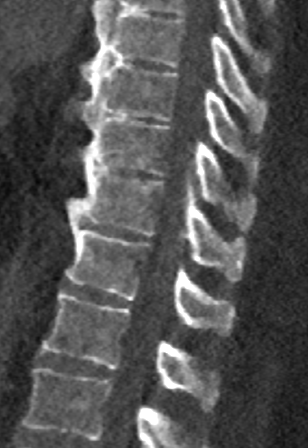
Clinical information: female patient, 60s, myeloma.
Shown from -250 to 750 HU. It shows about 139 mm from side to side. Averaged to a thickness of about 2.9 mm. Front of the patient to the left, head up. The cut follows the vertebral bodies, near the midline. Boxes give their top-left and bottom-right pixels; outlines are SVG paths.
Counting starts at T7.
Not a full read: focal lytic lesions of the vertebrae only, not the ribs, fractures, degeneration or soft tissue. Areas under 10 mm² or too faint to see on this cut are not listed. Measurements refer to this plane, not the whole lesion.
Spine CT, sagittal reformat, conventional reconstruction; non-contrast, dual-layer spectral CT.
Levels shown: T7 to L2.
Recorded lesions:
Focal osteolytic lesion, partly visible, at x1=110 y1=0 x2=119 y2=20.
Focal osteolytic lesion, 6 x 3 mm, at x1=90 y1=316 x2=97 y2=327.
Focal osteolytic lesion, 10 x 7 mm, at x1=40 y1=374 x2=60 y2=391.